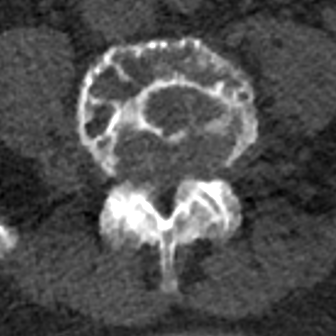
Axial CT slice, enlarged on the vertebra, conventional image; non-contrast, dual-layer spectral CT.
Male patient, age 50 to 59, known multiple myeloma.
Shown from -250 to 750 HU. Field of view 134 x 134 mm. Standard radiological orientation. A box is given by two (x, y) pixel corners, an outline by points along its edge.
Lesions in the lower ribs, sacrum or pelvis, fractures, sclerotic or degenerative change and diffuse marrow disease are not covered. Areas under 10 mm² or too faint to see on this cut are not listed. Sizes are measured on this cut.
The slice lies in the lumbar spine.
Lesions:
1.3 x 0.7 cm focal lytic lesion, at (87, 106)-(110, 135). 3.8 x 1.5 cm focal lytic lesion, outline (156, 53) (178, 55) (179, 67) (174, 69) (162, 60) (153, 62) (152, 80) (141, 84) (139, 91) (127, 98) (107, 98) (102, 93) (92, 90) (97, 77) (109, 68) (120, 82) (134, 84) (135, 79) (124, 68) (124, 60) (149, 58).
Summary: two focal lytic lesions. The largest measures 3.8 x 1.5 cm.